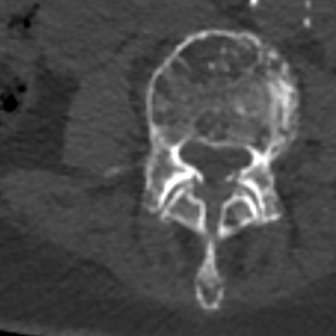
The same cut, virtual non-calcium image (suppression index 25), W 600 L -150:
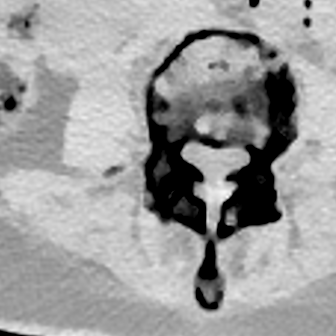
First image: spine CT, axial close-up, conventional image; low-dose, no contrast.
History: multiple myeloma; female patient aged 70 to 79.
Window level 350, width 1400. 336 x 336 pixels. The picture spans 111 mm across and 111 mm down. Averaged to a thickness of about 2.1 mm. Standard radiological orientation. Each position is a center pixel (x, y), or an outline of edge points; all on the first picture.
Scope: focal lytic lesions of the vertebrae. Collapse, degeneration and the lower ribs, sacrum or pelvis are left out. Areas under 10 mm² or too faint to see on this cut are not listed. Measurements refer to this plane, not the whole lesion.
The slice lies in the lumbar spine.
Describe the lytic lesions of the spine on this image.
Focal osteolytic lesion, 25 mm, in 6 parts (size of the first), center (220, 59), center (211, 121), center (170, 115), center (163, 87), center (260, 130) and center (178, 68).
Total: one focal osteolytic lesion.